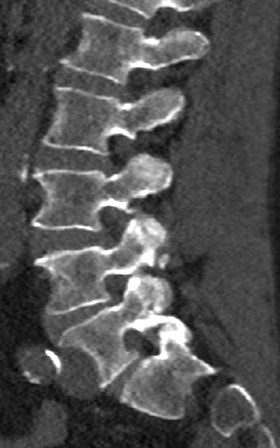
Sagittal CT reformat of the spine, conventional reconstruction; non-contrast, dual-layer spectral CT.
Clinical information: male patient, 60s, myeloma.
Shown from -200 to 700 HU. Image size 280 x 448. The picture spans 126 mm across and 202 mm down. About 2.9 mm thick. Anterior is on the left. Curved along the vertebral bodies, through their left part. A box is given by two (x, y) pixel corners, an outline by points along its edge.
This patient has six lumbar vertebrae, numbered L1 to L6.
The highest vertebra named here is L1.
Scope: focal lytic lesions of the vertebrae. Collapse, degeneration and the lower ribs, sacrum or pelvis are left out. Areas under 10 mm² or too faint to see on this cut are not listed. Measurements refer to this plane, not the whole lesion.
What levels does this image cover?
Levels shown: L1 to L6.
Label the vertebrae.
L1: (107, 0)-(214, 17); L2: (61, 13)-(207, 83); L3: (43, 87)-(184, 154); L4: (33, 154)-(171, 239); L5: (35, 219)-(171, 313); L6: (73, 277)-(188, 386)
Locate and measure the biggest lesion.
5 x 4 mm osteolytic lesion, at (109, 31)-(118, 39).